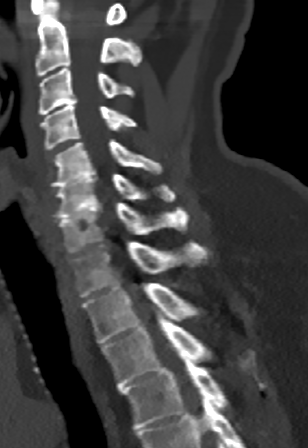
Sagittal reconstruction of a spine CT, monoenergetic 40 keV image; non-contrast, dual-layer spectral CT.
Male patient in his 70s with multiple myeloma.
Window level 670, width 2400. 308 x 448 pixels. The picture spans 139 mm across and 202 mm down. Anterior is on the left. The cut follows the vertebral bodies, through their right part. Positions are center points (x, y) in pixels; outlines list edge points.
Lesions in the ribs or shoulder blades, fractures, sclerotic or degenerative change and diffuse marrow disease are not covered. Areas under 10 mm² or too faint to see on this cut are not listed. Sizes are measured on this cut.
Levels shown: C1 to T5.
Spine lesions on this image:
- Focal osteolytic lesion, 4 x 3 mm, at center (102, 326).